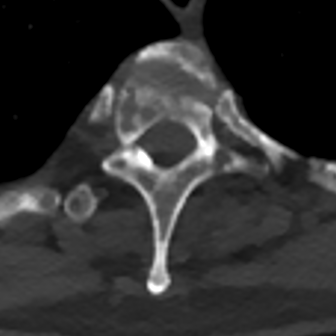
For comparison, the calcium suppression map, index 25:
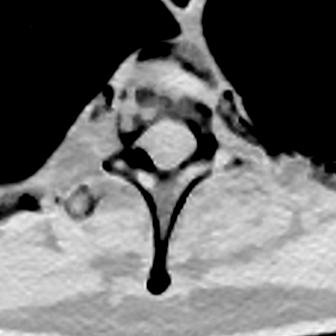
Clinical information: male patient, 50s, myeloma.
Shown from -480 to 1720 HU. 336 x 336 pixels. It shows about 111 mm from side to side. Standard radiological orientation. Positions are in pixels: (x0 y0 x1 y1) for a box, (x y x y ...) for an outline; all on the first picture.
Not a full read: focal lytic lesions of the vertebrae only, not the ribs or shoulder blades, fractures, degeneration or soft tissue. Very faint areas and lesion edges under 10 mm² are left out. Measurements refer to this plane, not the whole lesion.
First image: transverse CT image centered on the spine, monoenergetic 40 keV image; low-dose technique without contrast.
Region: thoracic spine.
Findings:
| Label | Size on this cut | Position |
|---|---|---|
| focal osteolytic lesion | 1.8 x 0.6 cm | outline (181 34 192 34 209 47 215 65 220 68 219 74 208 66 201 65 206 55 197 46 186 39 177 41) |
| focal osteolytic lesion | 1.5 x 1.1 cm | outline (129 87 134 88 134 99 137 105 140 108 151 108 155 115 144 122 141 120 141 115 137 113 132 117 131 127 123 131 121 130 123 118 121 109) |